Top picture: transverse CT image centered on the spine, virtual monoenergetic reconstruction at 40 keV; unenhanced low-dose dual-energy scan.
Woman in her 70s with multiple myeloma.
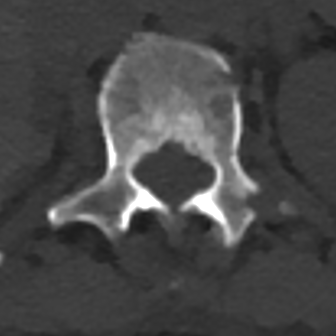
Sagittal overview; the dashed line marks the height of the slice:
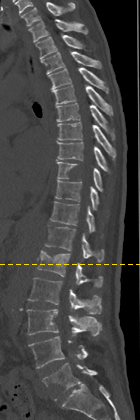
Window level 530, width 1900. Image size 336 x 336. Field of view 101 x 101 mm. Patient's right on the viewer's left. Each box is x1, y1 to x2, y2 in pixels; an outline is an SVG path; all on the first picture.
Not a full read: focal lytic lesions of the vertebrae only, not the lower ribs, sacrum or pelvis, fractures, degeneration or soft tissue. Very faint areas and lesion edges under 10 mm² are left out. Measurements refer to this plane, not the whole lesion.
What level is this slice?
The slice passes through L1.
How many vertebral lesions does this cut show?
One osteolytic lesion.
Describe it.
- 8 x 6 mm osteolytic lesion, in 2 parts (size of the first), x1=211 y1=94 x2=229 y2=118 and x1=217 y1=72 x2=232 y2=83.